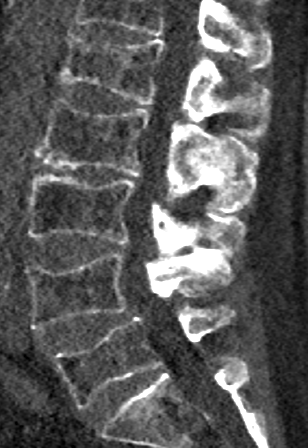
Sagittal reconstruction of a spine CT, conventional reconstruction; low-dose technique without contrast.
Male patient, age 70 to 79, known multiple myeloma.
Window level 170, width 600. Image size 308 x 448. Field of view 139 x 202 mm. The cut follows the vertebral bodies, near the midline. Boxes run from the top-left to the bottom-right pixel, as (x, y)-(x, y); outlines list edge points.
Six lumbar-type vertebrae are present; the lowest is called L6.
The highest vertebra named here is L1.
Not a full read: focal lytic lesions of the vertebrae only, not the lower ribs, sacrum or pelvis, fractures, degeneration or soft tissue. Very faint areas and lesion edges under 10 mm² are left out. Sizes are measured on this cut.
Vertebrae in view: L1 to L6.
Levels:
L1: (76, 0)-(270, 69)
L2: (61, 34)-(268, 139)
L3: (35, 100)-(257, 211)
L4: (28, 175)-(244, 263)
L5: (26, 253)-(231, 329)
L6: (56, 307)-(231, 407)
Findings:
Osteolytic lesion, 6 x 3 mm, at (113, 9)-(124, 16).
Osteolytic lesion, 27 x 20 mm, seen as 2 separate areas, of which the first was measured, outline (53, 185) (78, 190) (79, 193) (76, 195) (79, 199) (76, 204) (78, 210) (73, 214) (70, 226) (65, 224) (61, 217) (62, 224) (57, 224) (55, 228) (50, 227) (46, 231) (37, 232) (37, 226) (43, 220) (35, 209) (37, 196) (43, 192) (43, 187) (50, 188) and (92, 190)-(125, 231).
Osteolytic lesion, 10 x 7 mm, at (55, 277)-(73, 296).
Osteolytic lesion, 23 x 12 mm, at (92, 259)-(118, 308).
Osteolytic lesion, 11 x 7 mm, seen as 2 separate areas, of which the first was measured, (63, 359)-(77, 380) and (77, 383)-(91, 393).
Osteolytic lesion, 15 x 11 mm, at (124, 338)-(151, 364).